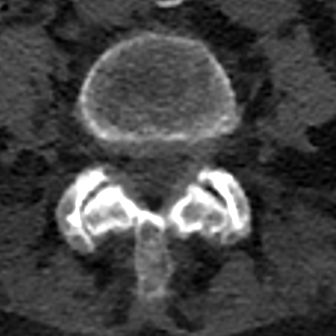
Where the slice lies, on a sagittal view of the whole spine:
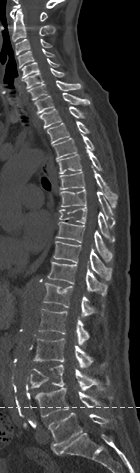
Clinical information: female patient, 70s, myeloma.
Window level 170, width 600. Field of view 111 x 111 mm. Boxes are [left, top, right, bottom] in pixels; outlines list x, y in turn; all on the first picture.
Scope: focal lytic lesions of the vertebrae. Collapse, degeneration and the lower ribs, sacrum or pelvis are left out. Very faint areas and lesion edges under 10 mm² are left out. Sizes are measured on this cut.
Top picture: transverse CT image centered on the spine, virtual monoenergetic reconstruction at 80 keV; non-contrast, dual-layer spectral CT.
Levels in the slice: L4 and L5.
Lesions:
No lytic lesion was outlined on this cut.